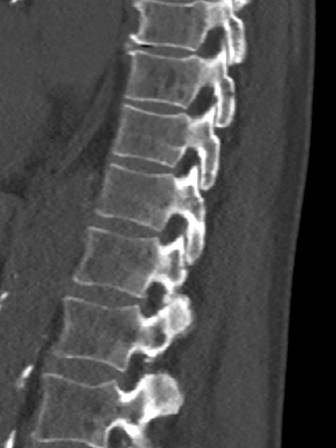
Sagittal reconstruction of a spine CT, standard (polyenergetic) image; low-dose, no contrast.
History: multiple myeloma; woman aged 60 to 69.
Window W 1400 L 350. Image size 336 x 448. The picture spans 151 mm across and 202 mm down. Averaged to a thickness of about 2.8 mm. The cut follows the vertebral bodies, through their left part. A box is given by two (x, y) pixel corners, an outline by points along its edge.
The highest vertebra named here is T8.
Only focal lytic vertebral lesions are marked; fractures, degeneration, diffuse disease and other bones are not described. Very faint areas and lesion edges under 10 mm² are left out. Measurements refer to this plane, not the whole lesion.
Vertebrae in view: T8 to L2.
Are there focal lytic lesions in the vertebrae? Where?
[{"label": "osteolytic lesion", "size": "6 x 4 mm", "location": "(145, 87)-(157, 95)"},
{"label": "osteolytic lesion", "size": "9 x 5 mm", "location": "(164, 68)-(175, 87)"},
{"label": "osteolytic lesion", "size": "5 x 3 mm", "location": "(93, 403)-(100, 412)"}]